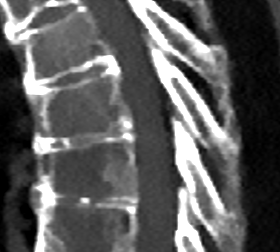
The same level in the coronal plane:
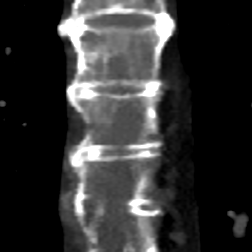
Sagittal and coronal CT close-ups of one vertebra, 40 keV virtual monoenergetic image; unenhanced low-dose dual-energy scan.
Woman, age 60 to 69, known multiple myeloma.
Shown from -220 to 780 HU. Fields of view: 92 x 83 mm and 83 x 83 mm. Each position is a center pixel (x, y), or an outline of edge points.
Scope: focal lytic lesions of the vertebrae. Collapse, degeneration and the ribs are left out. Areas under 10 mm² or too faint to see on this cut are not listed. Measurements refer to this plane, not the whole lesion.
Region: thoracic spine.
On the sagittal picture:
Osteolytic lesion, partly visible, at center (17, 8). Osteolytic lesion, 26 x 18 mm, seen as 2 separate areas, of which the first was measured, outline (105, 143) (116, 143) (123, 151) (120, 154) (107, 150) (103, 155) (105, 163) (100, 178) (109, 185) (110, 193) (96, 200) (55, 190) (55, 170) (52, 166) (59, 154) and center (83, 229).
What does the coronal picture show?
8 x 4 mm osteolytic lesion, at center (93, 37). 8 x 5 mm osteolytic lesion, at center (116, 68). 24 x 14 mm osteolytic lesion, seen as 2 separate areas, of which the first was measured, center (111, 190) and center (116, 231).